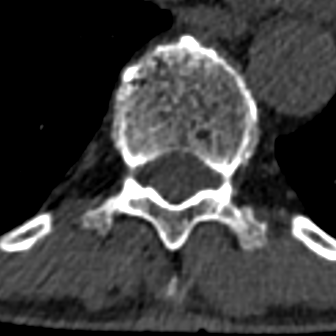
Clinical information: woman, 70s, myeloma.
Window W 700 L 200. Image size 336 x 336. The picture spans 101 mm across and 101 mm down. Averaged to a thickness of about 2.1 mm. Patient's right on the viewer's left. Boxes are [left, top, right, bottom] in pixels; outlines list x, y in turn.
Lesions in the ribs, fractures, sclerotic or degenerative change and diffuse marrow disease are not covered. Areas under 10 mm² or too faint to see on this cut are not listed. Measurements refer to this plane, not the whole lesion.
Spine CT, axial close-up, conventional reconstruction; low-dose technique without contrast.
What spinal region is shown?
Thoracic spine.
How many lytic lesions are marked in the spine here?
One osteolytic lesion.
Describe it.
4 by 3 mm osteolytic lesion, at [196, 131, 209, 142].